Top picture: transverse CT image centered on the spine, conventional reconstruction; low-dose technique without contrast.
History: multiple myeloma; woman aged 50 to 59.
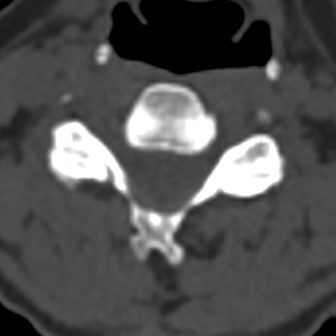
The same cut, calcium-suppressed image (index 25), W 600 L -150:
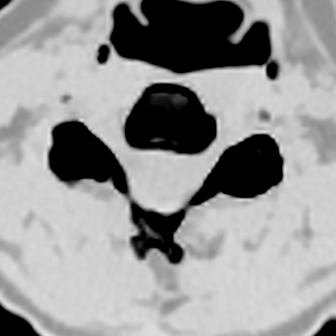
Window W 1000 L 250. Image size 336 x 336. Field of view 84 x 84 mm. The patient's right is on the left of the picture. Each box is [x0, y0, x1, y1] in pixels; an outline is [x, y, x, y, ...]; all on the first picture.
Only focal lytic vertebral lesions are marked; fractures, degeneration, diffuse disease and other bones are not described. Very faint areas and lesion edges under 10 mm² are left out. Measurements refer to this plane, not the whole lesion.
Region: cervical spine.
Levels in the slice: C4 and C5.
Spine lesions on this image:
No focal lytic lesion is marked on this image.